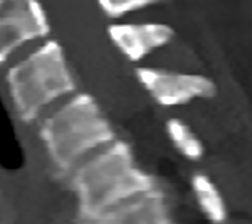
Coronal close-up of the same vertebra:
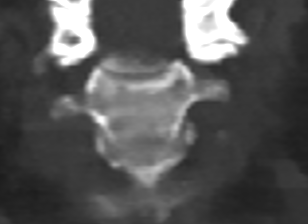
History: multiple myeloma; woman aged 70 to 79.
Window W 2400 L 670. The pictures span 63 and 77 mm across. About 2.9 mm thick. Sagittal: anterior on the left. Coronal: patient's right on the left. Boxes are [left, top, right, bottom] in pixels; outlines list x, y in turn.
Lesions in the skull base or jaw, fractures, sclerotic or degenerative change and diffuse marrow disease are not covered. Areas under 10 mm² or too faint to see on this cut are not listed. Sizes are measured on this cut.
Spine CT, one level in sagittal and coronal reformats, monoenergetic 40 keV image; low-dose, no contrast.
The pictures show the cervical spine.
Centered on C4. Also in view: C2, C3, C5 and C6.
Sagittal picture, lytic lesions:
4 x 3 mm osteolytic lesion, at [2, 26, 13, 42].
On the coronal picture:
No lytic lesion is recorded on this cut.